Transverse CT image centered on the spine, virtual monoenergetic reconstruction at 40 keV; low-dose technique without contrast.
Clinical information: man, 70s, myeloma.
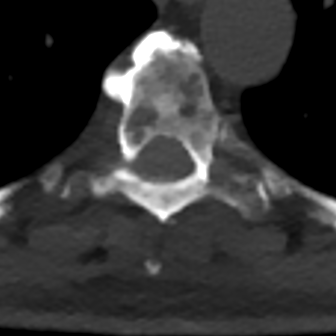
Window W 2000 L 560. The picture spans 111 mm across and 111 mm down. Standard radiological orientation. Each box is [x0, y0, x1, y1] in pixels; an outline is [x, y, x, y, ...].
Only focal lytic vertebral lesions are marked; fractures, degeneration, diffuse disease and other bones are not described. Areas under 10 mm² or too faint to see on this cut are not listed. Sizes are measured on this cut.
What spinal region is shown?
The slice lies in the thoracic spine.
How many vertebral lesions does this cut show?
Two osteolytic lesions.
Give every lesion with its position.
- 12 mm osteolytic lesion, at [126, 106, 158, 143].
- 8 mm osteolytic lesion, in 2 parts (size of the first), [180, 73, 202, 96] and [180, 103, 195, 116].